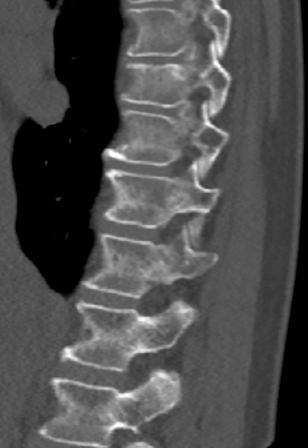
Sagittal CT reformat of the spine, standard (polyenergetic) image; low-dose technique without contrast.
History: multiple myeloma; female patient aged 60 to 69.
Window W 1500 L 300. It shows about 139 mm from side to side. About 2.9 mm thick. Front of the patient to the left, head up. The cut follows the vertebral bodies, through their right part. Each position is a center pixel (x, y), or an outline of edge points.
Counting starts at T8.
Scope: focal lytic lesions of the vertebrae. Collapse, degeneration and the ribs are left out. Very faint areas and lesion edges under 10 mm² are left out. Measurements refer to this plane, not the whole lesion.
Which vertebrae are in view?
The image shows T8 to L2.
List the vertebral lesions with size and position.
Osteolytic lesion, 10 x 6 mm, at center (100, 316).